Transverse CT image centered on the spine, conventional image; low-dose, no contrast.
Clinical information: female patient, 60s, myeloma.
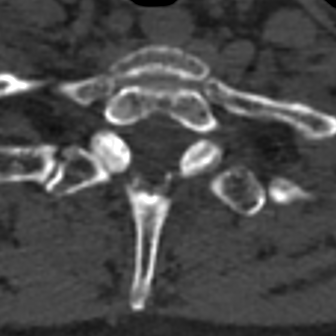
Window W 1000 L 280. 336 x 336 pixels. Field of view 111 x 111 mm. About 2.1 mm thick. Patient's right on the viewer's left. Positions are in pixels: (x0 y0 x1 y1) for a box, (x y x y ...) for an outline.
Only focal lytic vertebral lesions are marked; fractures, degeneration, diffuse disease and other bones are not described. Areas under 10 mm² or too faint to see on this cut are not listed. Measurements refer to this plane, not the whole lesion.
Cervical and thoracic spine.
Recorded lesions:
Focal osteolytic lesion, 5 x 3 mm, at (127 92 137 106). 6 x 4 mm focal osteolytic lesion, at (74 160 90 171).
In all, two focal osteolytic lesions on this image.